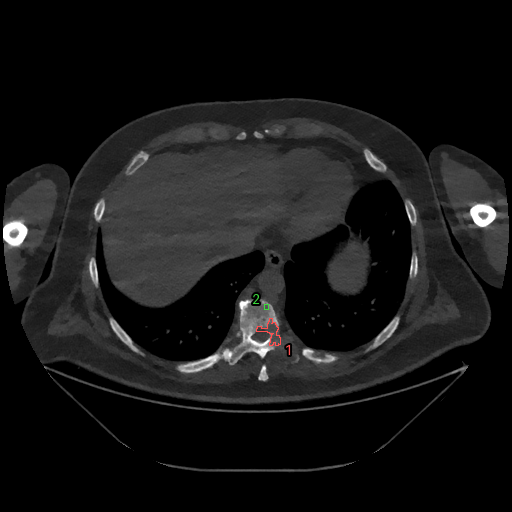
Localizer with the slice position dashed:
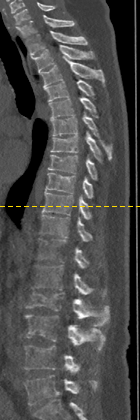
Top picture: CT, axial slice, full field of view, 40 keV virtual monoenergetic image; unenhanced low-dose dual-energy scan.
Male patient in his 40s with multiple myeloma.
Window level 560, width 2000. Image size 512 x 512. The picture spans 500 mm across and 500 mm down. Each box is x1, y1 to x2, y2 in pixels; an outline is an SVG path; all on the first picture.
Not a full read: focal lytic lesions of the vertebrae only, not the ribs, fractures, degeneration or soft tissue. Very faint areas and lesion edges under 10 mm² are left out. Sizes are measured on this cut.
The slice cuts parts of T9 and T10.
T10 lies at x1=228 y1=298 x2=297 y2=364.
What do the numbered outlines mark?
1. Lytic lesion, 2.6 x 1.8 cm, at x1=257 y1=319 x2=279 y2=344.
2. 0.4 x 0.3 cm lytic lesion, at x1=265 y1=305 x2=267 y2=308.